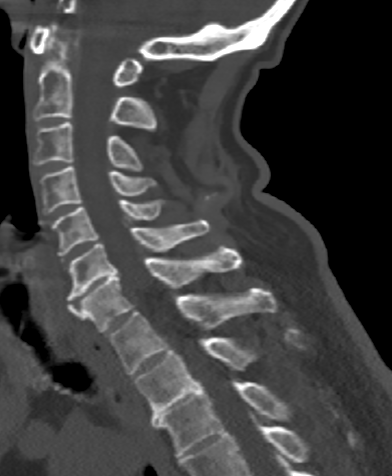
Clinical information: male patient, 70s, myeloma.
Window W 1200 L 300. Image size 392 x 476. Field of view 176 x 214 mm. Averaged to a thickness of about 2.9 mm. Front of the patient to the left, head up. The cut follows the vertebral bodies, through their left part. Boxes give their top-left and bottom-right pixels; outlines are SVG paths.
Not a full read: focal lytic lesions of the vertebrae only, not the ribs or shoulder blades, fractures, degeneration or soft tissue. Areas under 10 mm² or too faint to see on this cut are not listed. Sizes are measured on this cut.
Sagittal CT reformat of the spine, monoenergetic 80 keV image; unenhanced low-dose dual-energy scan.
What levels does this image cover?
Vertebrae in view: C1 to T5.
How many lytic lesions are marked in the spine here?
Six focal lytic lesions.
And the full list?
1.0 x 0.6 cm focal lytic lesion, at x1=44 y1=73 x2=56 y2=92.
1.2 x 0.6 cm focal lytic lesion, at x1=41 y1=132 x2=54 y2=157.
0.6 x 0.3 cm focal lytic lesion, in 2 parts (size of the first), x1=48 y1=193 x2=55 y2=206 and x1=46 y1=179 x2=51 y2=191.
0.7 x 0.4 cm focal lytic lesion, at x1=59 y1=218 x2=71 y2=230.
0.9 x 0.4 cm focal lytic lesion, at x1=77 y1=261 x2=86 y2=279.
Partly shown focal lytic lesion, at x1=192 y1=455 x2=207 y2=475.